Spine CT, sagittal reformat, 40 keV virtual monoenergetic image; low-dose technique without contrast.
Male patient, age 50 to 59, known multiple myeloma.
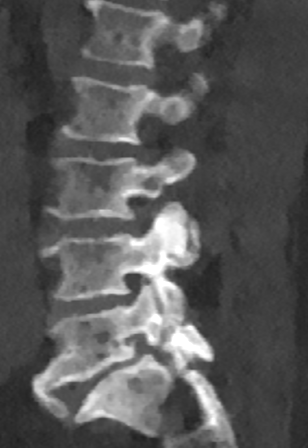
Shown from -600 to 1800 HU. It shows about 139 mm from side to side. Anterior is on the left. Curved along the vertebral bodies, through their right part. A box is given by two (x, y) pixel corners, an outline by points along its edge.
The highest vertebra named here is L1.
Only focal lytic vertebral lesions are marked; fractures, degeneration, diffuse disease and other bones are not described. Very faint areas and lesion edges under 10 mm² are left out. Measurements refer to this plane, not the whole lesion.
The image shows L1 to L5.
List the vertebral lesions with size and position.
21 x 14 mm osteolytic lesion, at (70, 162)-(112, 192). 7 x 5 mm osteolytic lesion, at (95, 331)-(109, 343).
Summary: two osteolytic lesions. The largest measures 21 x 14 mm.